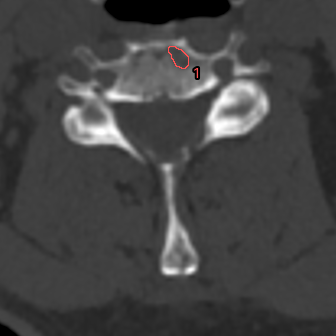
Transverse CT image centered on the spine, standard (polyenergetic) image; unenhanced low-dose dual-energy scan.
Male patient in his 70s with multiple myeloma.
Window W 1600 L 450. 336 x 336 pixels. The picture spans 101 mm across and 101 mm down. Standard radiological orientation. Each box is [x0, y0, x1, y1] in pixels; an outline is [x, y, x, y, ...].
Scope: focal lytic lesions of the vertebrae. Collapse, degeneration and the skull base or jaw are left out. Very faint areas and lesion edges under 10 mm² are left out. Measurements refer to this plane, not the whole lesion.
Region: cervical spine.
The slice cuts parts of C5 and C6.
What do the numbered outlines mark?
1. 7 x 4 mm osteolytic lesion, at [169, 47, 187, 67].